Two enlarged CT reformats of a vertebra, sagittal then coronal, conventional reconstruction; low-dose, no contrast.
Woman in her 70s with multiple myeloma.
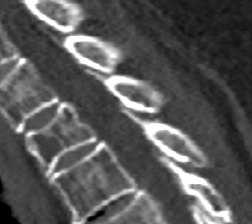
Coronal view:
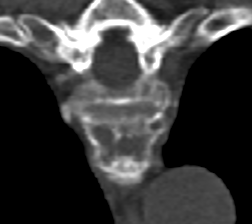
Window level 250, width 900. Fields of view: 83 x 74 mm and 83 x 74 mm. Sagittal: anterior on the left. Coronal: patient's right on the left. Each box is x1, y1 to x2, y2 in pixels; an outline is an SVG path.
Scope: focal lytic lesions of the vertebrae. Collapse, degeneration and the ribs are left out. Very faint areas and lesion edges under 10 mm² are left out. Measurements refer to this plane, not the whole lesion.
The pictures show the thoracic spine.
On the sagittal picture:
Focal lytic lesion, 0.5 x 0.3 cm, at x1=8 y1=109 x2=21 y2=120. 1.2 x 0.9 cm focal lytic lesion, at x1=34 y1=128 x2=60 y2=161. 1.4 x 0.6 cm focal lytic lesion, seen as 2 separate areas, of which the first was measured, outline M70 173L74 174L72 189L75 190L80 186L83 188L81 197L89 209L85 212L72 203L69 195L58 182L60 177Z and x1=94 y1=189 x2=104 y2=199. Focal lytic lesion, 0.9 x 0.4 cm, at x1=96 y1=152 x2=116 y2=176.
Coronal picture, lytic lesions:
Focal lytic lesion, 1.9 x 1.0 cm, at x1=94 y1=125 x2=145 y2=160.
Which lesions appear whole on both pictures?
Sagittal x1=34 y1=128 x2=60 y2=161 matches coronal x1=94 y1=125 x2=145 y2=160.